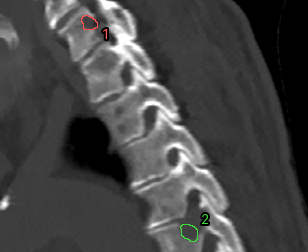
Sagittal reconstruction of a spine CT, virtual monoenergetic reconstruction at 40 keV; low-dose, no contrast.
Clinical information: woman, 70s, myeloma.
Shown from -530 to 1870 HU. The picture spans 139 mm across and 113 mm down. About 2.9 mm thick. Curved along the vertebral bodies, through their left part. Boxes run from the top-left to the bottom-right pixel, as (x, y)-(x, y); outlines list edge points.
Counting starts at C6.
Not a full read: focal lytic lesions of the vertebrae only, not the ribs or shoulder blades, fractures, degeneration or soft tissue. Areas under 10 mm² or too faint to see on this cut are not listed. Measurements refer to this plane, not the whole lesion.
The image shows C6 to T5.
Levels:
C6: (45, 0)-(77, 28)
C7: (58, 0)-(135, 60)
T1: (82, 27)-(155, 102)
T2: (100, 68)-(179, 142)
T3: (122, 110)-(205, 186)
T4: (137, 153)-(227, 226)
T5: (150, 195)-(244, 251)
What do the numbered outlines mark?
1. Focal osteolytic lesion, 7 by 6 mm, at (82, 16)-(96, 28).
2. Focal osteolytic lesion, 9 by 6 mm, at (181, 225)-(196, 240).